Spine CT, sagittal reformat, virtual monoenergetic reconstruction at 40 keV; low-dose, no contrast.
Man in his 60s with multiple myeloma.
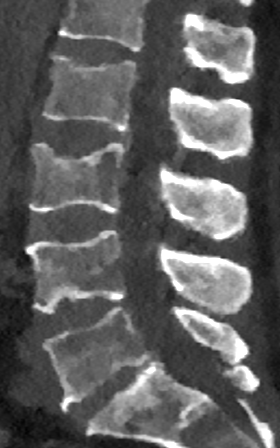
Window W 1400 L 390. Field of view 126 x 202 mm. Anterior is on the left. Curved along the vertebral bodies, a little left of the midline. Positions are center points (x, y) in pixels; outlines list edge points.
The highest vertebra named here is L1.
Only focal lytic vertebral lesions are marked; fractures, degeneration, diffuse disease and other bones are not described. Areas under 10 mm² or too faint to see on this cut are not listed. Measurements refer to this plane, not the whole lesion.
Vertebrae in view: L1 to L5.
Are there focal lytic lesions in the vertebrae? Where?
Lytic lesion, partly shown, at center (82, 5). 23 mm lytic lesion, at center (108, 177). 22 mm lytic lesion, outline (114, 259) (117, 259) (119, 267) (116, 271) (117, 276) (121, 277) (118, 283) (123, 285) (123, 288) (102, 289) (101, 287) (95, 287) (93, 289) (84, 289) (85, 287) (83, 285) (77, 283) (80, 283) (81, 280) (86, 277) (98, 277) (97, 275) (103, 269) (97, 263) (97, 260) (102, 260) (104, 265) (111, 265) (114, 262). 39 mm lytic lesion, outline (114, 315) (122, 315) (126, 322) (124, 330) (134, 342) (142, 347) (143, 352) (139, 356) (117, 352) (125, 350) (125, 343) (101, 335) (88, 335) (84, 344) (80, 346) (80, 351) (76, 353) (68, 353) (65, 347) (58, 345) (58, 343) (65, 342) (67, 337) (74, 332) (88, 332) (100, 329) (104, 324) (112, 323).
Total: four lytic lesions.